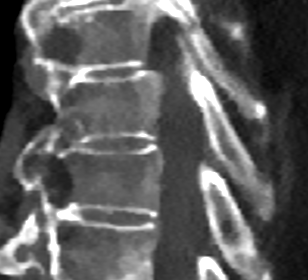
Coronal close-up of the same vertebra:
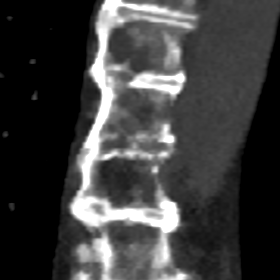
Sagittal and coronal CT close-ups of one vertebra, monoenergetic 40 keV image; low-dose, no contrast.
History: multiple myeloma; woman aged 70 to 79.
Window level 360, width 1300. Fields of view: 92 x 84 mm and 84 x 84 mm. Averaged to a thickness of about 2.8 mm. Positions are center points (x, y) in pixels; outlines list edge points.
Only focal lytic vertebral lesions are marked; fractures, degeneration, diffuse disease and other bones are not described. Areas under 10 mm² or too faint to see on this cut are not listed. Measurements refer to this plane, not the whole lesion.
Thoracic spine.
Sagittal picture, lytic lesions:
- Focal osteolytic lesion, 1.3 x 1.1 cm, at center (60, 45).
- Focal osteolytic lesion, 1.8 x 1.1 cm, seen as 2 separate areas, of which the first was measured, outline (35, 155) (39, 160) (55, 156) (68, 163) (71, 193) (61, 205) (51, 201) (51, 195) (55, 190) (49, 189) (44, 183) (47, 175) (44, 167) (32, 165) (26, 170) (26, 159) and center (70, 96).
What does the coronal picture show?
Focal osteolytic lesion, 1.7 x 1.3 cm, outline (126, 22) (133, 23) (126, 32) (136, 46) (153, 46) (159, 39) (163, 41) (163, 54) (152, 57) (151, 65) (147, 69) (133, 71) (128, 62) (116, 62) (108, 50) (112, 30) (117, 26) (122, 27).
Focal osteolytic lesion, 1.8 x 1.3 cm, seen as 2 separate areas, of which the first was measured, center (126, 180) and outline (132, 90) (138, 91) (140, 100) (152, 102) (154, 110) (161, 114) (152, 118) (149, 129) (143, 129) (139, 119) (127, 107) (118, 103) (121, 95).
Focal osteolytic lesion, 1.3 x 0.6 cm, at center (132, 233).
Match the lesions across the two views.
Sagittal center (60, 45) matches coronal center (135, 46); AP 12 mm, transverse 17 mm, craniocaudal 15 mm.